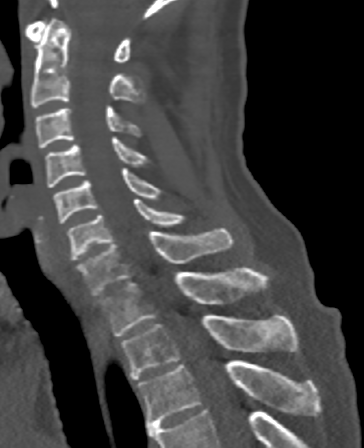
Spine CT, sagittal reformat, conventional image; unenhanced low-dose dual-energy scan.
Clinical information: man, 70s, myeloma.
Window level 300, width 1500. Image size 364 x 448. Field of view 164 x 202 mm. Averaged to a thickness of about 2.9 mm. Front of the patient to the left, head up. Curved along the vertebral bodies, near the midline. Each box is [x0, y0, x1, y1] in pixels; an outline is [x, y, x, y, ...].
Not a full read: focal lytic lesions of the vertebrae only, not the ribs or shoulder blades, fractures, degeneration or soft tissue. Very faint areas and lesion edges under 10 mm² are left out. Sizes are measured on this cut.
Levels shown: C1 to T4.
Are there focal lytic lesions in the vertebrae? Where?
[{"label": "osteolytic lesion", "size": "4 mm", "location": "[80, 196, 87, 204]"},
{"label": "osteolytic lesion", "size": "6 mm", "location": "[155, 351, 163, 362]"}]